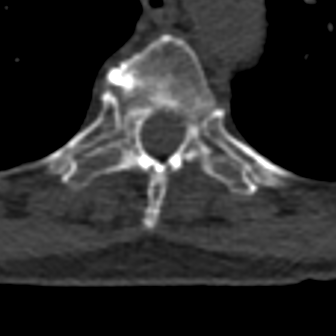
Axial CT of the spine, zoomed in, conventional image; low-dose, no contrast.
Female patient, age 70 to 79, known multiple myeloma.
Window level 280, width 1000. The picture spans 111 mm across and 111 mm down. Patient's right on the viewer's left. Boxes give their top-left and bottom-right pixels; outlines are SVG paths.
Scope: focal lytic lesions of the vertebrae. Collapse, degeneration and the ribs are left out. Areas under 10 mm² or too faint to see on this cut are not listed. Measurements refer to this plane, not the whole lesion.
Region: thoracic spine.
The slice cuts parts of T4 and T5.
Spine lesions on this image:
No lytic lesion is recorded on this cut.